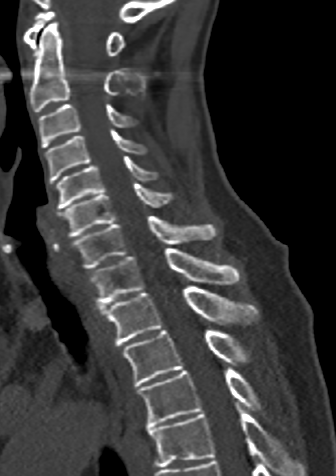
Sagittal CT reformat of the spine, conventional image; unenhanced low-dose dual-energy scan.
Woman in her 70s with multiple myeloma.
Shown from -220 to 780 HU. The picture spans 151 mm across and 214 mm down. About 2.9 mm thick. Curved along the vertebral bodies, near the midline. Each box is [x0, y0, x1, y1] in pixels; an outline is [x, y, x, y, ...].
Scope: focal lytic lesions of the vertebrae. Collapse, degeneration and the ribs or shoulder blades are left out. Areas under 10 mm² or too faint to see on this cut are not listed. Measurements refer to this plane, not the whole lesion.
Vertebrae in view: C1 to T6.
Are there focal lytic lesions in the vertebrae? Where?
5 x 3 mm lytic lesion, at [46, 116, 56, 122]. 4 x 3 mm lytic lesion, at [74, 177, 80, 185]. Lytic lesion, 5 x 4 mm, at [96, 205, 105, 215]. 8 x 6 mm lytic lesion, at [96, 240, 112, 252]. 8 x 6 mm lytic lesion, at [111, 273, 125, 286]. 6 x 3 mm lytic lesion, at [172, 447, 182, 455]. 15 x 5 mm lytic lesion, at [248, 426, 269, 452].
Summary: seven lytic lesions. Largest: 15 x 5 mm.